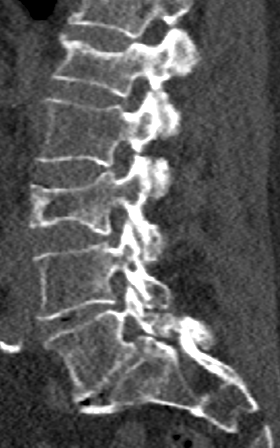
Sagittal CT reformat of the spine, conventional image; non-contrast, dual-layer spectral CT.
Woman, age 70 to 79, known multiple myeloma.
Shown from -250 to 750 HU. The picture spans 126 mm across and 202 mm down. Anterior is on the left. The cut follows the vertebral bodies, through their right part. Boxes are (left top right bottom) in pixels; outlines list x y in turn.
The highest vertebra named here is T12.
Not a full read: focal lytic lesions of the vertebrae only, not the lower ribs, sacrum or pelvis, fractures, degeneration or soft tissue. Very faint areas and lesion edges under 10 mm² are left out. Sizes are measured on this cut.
Levels shown: T12 to L5.
Levels:
T12: (68 0 192 37)
L1: (53 30 196 137)
L2: (37 91 168 194)
L3: (30 154 163 259)
L4: (35 221 170 320)
L5: (45 288 213 400)
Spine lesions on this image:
16 mm focal osteolytic lesion, at (44 193 75 216). 9 mm focal osteolytic lesion, at (129 181 139 199). 5 mm focal osteolytic lesion, at (97 350 107 360).
In all, three focal osteolytic lesions on this image. The largest measures 16 mm.